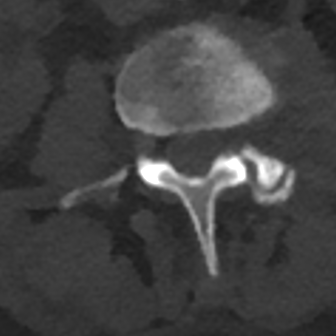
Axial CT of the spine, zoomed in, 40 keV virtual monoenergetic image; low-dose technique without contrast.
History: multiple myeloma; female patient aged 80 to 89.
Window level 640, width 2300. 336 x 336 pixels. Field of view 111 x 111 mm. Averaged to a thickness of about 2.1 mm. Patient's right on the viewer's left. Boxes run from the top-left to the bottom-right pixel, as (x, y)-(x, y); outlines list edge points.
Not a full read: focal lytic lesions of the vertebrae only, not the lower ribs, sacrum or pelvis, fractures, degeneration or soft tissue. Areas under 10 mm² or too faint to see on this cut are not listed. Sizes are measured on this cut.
Lumbar spine.
The vertebra's cross-section is at (63, 25)-(290, 271).
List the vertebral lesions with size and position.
No lytic lesion was outlined on this cut.